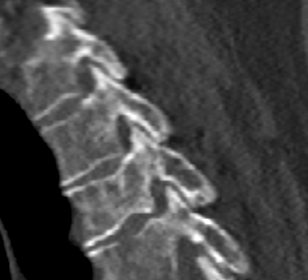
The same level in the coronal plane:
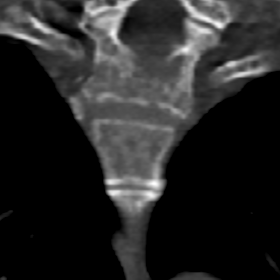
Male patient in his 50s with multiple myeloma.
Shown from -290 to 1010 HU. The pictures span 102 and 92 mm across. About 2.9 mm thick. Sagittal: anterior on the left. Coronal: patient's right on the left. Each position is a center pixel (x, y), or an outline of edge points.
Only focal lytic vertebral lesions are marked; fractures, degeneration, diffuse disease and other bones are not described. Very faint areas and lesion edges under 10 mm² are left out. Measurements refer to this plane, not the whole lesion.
Sagittal and coronal CT close-ups of one vertebra, standard (polyenergetic) image; unenhanced low-dose dual-energy scan.
The pictures show the thoracic spine.
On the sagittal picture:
Partly shown focal lytic lesion, outline (0, 0) (5, 0) (3, 10) (11, 15) (14, 13) (13, 6) (19, 0) (62, 0) (37, 1) (29, 3) (26, 8) (43, 19) (37, 37) (30, 42) (33, 49) (17, 74) (25, 83) (23, 95) (33, 104) (27, 114) (13, 96) (0, 89) (0, 59) (8, 68) (15, 65) (15, 60) (7, 54) (9, 48) (0, 45) (9, 32) (0, 18). 8 mm focal lytic lesion, at center (63, 136). Focal lytic lesion, 8 mm, at center (84, 122). 6 mm focal lytic lesion, in 2 parts (size of the first), center (125, 201) and center (91, 191). 8 mm focal lytic lesion, at center (126, 248).
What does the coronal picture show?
24 mm focal lytic lesion, in 2 parts (size of the first), outline (59, 3) (80, 5) (83, 9) (80, 18) (75, 22) (78, 28) (95, 42) (91, 60) (83, 60) (84, 49) (81, 46) (69, 45) (70, 37) (66, 33) (57, 30) (42, 19) (44, 8) (49, 8) (56, 19) (64, 18) (68, 13) (57, 5) and center (159, 71). 8 mm focal lytic lesion, at center (108, 136).
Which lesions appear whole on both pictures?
The lesion at center (63, 136) (sagittal) is the one at center (108, 136) (coronal): 5 mm front to back, 5 mm side to side, 7 mm tall.